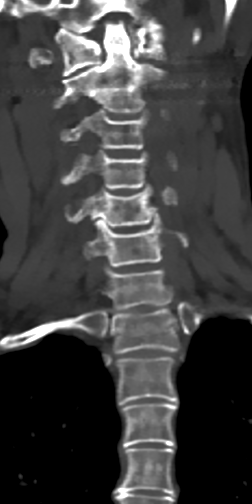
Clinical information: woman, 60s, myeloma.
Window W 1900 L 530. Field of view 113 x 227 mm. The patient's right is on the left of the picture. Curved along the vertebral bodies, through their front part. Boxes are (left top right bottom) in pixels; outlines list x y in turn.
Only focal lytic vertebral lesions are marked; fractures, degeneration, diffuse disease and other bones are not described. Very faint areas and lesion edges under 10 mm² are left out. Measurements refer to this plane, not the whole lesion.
Coronal reconstruction of a spine CT, monoenergetic 40 keV image; low-dose, no contrast.
The image shows C1 to T5.
Spine lesions on this image:
| Label | Size on this cut | Position |
|---|---|---|
| osteolytic lesion | 5 mm | (121 72 129 83) |
| osteolytic lesion | 7 mm | (100 121 114 130) |
| osteolytic lesion | 10 mm | (124 203 140 220) |
| osteolytic lesion | 7 mm | (126 365 136 376) |
| osteolytic lesion | 6 mm | (160 476 167 487) |